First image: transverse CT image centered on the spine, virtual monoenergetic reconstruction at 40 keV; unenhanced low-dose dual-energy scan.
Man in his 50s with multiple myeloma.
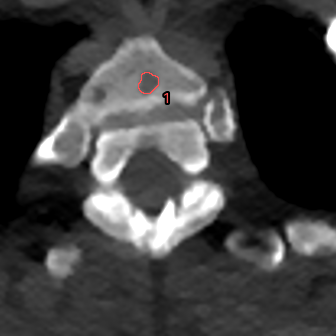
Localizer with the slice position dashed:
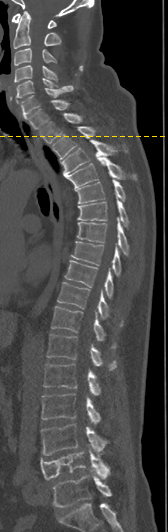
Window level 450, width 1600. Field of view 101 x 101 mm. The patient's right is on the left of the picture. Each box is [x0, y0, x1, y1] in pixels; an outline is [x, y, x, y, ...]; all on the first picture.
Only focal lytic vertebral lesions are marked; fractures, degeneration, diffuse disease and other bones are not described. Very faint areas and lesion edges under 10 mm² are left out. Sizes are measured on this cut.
Levels in the slice: T1, T2 and T3.
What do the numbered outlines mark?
1. Focal lytic lesion, 6 x 5 mm, at [139, 73, 157, 92].